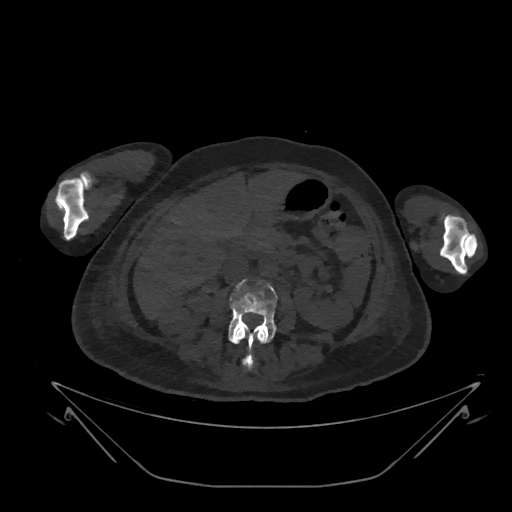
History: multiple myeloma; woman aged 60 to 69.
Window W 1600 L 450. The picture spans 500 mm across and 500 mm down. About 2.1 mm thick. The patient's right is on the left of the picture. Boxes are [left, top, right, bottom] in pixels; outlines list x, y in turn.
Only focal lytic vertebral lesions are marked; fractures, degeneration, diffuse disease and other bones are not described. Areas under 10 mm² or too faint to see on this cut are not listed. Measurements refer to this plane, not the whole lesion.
Transverse CT image of the body, monoenergetic 40 keV image; non-contrast, dual-layer spectral CT.
The slice lies in the lumbar spine.
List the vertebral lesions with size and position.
Focal osteolytic lesion, 32 by 17 mm, seen as 3 separate areas, of which the first was measured, [246, 281, 274, 301], [233, 293, 242, 300] and [266, 304, 271, 309].